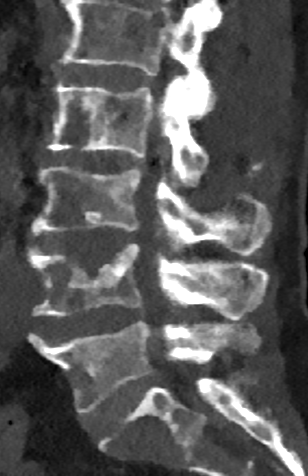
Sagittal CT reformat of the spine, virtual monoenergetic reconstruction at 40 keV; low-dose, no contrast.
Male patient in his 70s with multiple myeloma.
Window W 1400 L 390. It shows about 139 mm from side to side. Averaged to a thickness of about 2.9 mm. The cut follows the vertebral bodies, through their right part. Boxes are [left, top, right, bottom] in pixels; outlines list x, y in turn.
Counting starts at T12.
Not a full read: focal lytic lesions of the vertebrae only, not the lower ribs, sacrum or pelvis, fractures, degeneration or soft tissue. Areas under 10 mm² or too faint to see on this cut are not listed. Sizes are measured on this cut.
Levels shown: T12 to L5.
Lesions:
| Finding | Size | Location |
|---|---|---|
| osteolytic lesion | 6 mm | [127, 27, 137, 36] |
| osteolytic lesion | 8 mm | [151, 9, 162, 25] |
| osteolytic lesion | 22 mm | [61, 99, 89, 146] |
| osteolytic lesion | 14 mm | outline [110, 97, 114, 97, 119, 101, 127, 101, 132, 106, 132, 109, 127, 110, 128, 114, 126, 119, 123, 123, 119, 123, 116, 128, 114, 128, 112, 121, 116, 119, 123, 110, 120, 108, 106, 109, 105, 106] |
| osteolytic lesion | 23 mm | [51, 187, 92, 226] |
| osteolytic lesion | 20 mm | [45, 262, 71, 303] |
| osteolytic lesion | 10 mm | seen as 2 separate areas, of which the first was measured, [66, 290, 84, 309] and [88, 270, 97, 276] |
| osteolytic lesion | 8 mm | [118, 278, 130, 295] |
| osteolytic lesion | 12 mm | [70, 363, 91, 386] |